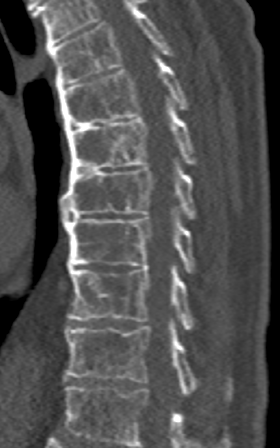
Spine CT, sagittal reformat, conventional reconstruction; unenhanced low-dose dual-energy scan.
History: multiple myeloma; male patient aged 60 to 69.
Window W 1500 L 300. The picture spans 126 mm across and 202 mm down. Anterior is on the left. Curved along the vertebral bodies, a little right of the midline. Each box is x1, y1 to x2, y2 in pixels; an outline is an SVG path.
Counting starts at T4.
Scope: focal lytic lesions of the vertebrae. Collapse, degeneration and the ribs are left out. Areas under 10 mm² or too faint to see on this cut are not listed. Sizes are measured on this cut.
Levels shown: T4 to T12.
Vertebrae:
T4: x1=32 y1=0 x2=148 y2=48; T5: x1=49 y1=0 x2=170 y2=86; T6: x1=58 y1=54 x2=187 y2=128; T7: x1=65 y1=103 x2=194 y2=168; T8: x1=60 y1=160 x2=196 y2=219; T9: x1=62 y1=208 x2=194 y2=272; T10: x1=69 y1=267 x2=194 y2=328; T11: x1=64 y1=322 x2=233 y2=397; T12: x1=65 y1=386 x2=230 y2=447
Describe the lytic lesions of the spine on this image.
| Finding | Size | Location |
|---|---|---|
| focal osteolytic lesion | 11 by 7 mm | x1=65 y1=58 x2=87 y2=77 |
| focal osteolytic lesion | 11 by 5 mm | x1=89 y1=96 x2=105 y2=116 |
| focal osteolytic lesion | 18 by 14 mm | x1=77 y1=131 x2=113 y2=162 |
| focal osteolytic lesion | 24 by 15 mm | seen as 2 separate areas, of which the first was measured, x1=75 y1=178 x2=123 y2=210 and x1=127 y1=183 x2=137 y2=201 |
| focal osteolytic lesion | 22 by 14 mm | seen as 2 separate areas, of which the first was measured, outline M83 224L95 229L119 224L124 229L118 239L98 236L97 242L104 246L87 255L84 250L80 249V246L87 245L90 242L80 240L77 232V227Z and x1=104 y1=249 x2=122 y2=260 |
| focal osteolytic lesion | 12 by 7 mm | seen as 2 separate areas, of which the first was measured, x1=103 y1=278 x2=126 y2=296 and x1=82 y1=278 x2=100 y2=306 |